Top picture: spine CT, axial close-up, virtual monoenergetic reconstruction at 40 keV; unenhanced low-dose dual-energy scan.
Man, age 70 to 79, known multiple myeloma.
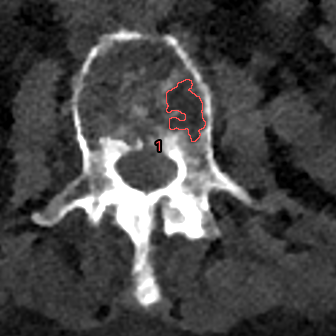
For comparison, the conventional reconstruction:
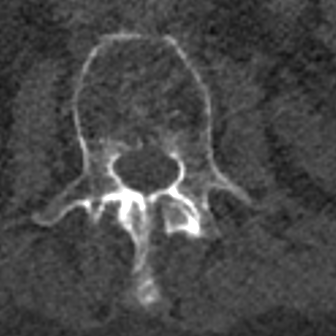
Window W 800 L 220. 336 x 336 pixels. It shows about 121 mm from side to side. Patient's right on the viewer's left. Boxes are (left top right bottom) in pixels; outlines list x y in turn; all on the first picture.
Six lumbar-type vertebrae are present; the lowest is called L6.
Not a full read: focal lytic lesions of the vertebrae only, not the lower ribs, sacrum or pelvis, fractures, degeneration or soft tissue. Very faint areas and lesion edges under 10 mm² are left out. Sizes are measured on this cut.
Region: lumbar spine.
The slice cuts parts of L2 and L3.
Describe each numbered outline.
1. Focal lytic lesion, 22 x 13 mm, at (167 80 204 140).